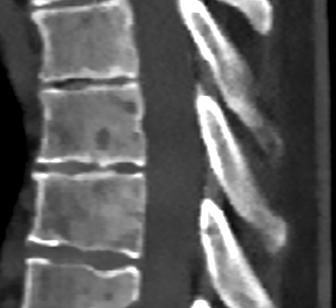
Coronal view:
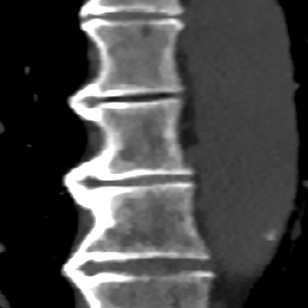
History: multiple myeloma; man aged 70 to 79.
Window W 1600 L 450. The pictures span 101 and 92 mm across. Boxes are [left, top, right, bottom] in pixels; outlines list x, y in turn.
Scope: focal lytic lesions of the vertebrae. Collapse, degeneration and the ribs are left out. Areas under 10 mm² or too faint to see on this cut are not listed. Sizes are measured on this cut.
Sagittal and coronal CT close-ups of one vertebra, virtual monoenergetic reconstruction at 40 keV; non-contrast, dual-layer spectral CT.
Region: thoracic spine.
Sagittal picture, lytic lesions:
Lytic lesion, 9 x 4 mm, outline [54, 122, 62, 124, 73, 136, 72, 143, 62, 143, 58, 134, 48, 128].
Lytic lesion, 6 x 4 mm, at [97, 129, 109, 149].
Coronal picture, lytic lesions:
- Lytic lesion, 10 x 5 mm, outline [148, 120, 151, 122, 152, 133, 160, 135, 164, 142, 153, 154, 152, 146, 146, 142, 142, 132, 142, 125].
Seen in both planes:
Sagittal [48, 122, 73, 143] matches coronal [142, 120, 164, 154]; AP 8 mm, transverse 7 mm, craniocaudal 10 mm.